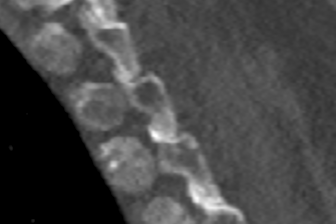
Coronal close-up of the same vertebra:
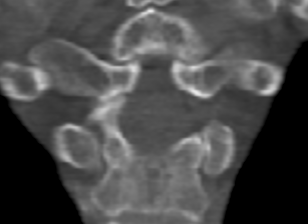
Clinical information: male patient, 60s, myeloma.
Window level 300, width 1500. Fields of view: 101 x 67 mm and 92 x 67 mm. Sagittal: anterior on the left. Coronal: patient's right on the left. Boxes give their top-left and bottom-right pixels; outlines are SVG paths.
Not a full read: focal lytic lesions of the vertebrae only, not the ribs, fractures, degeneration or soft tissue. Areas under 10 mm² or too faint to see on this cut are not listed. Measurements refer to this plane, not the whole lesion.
Sagittal and coronal CT close-ups of one vertebra, conventional reconstruction; low-dose technique without contrast.
Region: thoracic spine.
The pictures are centered on T3. Neighbors in view: T1, T2, T4 and T5.
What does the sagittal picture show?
0.6 x 0.5 cm focal lytic lesion, at x1=139 y1=83 x2=154 y2=102.
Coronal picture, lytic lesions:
0.9 x 0.5 cm focal lytic lesion, at x1=78 y1=64 x2=105 y2=84.
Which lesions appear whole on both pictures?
Sagittal x1=139 y1=83 x2=154 y2=102 matches coronal x1=78 y1=64 x2=105 y2=84; AP 5 mm, transverse 8 mm, craniocaudal 6 mm.